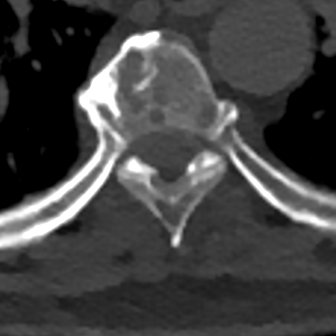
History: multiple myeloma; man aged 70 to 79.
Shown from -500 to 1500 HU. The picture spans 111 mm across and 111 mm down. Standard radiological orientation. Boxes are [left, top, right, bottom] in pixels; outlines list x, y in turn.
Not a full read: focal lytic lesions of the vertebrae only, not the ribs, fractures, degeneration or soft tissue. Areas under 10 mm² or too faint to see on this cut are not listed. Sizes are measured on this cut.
Axial CT of the spine, zoomed in, monoenergetic 40 keV image; low-dose technique without contrast.
The slice lies in the thoracic spine.
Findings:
Osteolytic lesion, 4 x 3 mm, at [132, 102, 142, 113]. 6 x 4 mm osteolytic lesion, at [201, 102, 214, 120].
Summary: two osteolytic lesions. Largest: 6 x 4 mm.